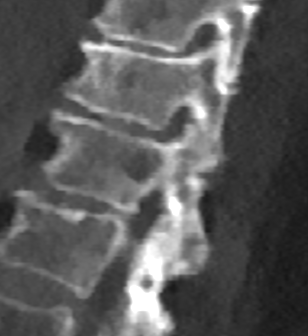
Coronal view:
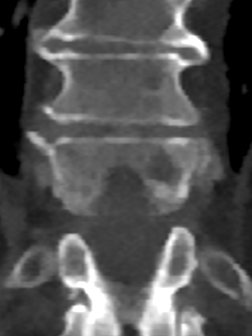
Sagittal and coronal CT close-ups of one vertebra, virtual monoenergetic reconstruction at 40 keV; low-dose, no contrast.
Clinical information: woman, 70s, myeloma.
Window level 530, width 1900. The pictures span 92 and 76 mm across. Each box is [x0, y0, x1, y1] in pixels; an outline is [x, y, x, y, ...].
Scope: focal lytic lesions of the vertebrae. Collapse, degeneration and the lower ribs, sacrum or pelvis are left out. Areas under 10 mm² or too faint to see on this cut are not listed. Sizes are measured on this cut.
The pictures show the thoracic and lumbar spine.
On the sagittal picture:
Osteolytic lesion, 7 x 6 mm, at [127, 155, 145, 179].
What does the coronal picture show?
Osteolytic lesion, partly visible, at [80, 0, 118, 14]. 8 x 6 mm osteolytic lesion, at [153, 156, 174, 180].
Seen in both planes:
The lesion at [127, 155, 145, 179] (sagittal) is the one at [153, 156, 174, 180] (coronal): 6 mm front to back, 6 mm side to side, 7 mm tall.